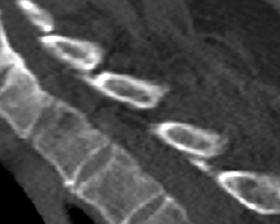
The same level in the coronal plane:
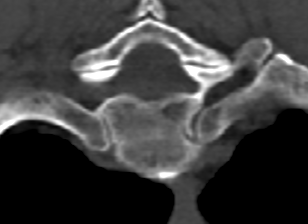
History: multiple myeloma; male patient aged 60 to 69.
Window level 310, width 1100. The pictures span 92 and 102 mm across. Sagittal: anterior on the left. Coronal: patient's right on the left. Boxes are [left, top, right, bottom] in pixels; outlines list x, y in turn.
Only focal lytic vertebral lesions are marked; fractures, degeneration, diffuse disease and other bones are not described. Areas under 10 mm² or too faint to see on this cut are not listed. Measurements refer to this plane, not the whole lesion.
Spine CT, one level in sagittal and coronal reformats, conventional image; low-dose, no contrast.
Cervical and thoracic spine.
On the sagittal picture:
| Label | Size on this cut | Position |
|---|---|---|
| focal osteolytic lesion | 6 mm | [59, 113, 73, 128] |
| focal osteolytic lesion | partly visible | [171, 209, 189, 223] |
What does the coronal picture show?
| Finding | Size | Location |
|---|---|---|
| focal osteolytic lesion | 13 mm | [114, 104, 152, 128] |
| focal osteolytic lesion | 9 mm | [162, 102, 188, 119] |
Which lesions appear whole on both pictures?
The lesion at [59, 113, 73, 128] (sagittal) is the one at [162, 102, 188, 119] (coronal).